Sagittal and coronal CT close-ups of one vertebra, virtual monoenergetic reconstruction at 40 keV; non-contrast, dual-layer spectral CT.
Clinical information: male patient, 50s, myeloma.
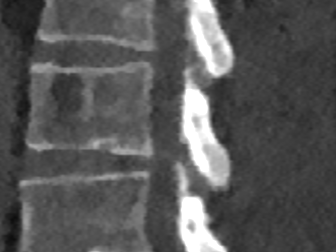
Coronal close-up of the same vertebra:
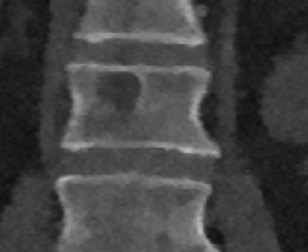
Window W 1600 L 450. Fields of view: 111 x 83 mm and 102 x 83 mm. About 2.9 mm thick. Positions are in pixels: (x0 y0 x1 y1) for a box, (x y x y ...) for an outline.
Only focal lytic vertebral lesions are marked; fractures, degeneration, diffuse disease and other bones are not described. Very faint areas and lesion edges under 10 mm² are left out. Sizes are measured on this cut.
The pictures show the thoracic and lumbar spine.
The pictures are centered on L1. Also in view: T12 and L2.
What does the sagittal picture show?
| Finding | Size | Location |
|---|---|---|
| osteolytic lesion | 17 x 12 mm | (49 73 84 122) |
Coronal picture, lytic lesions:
| Finding | Size | Location |
|---|---|---|
| osteolytic lesion | 18 x 14 mm | (97 71 140 120) |
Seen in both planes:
Sagittal (49 73 84 122) matches coronal (97 71 140 120); AP 12 mm, transverse 14 mm, craniocaudal 16 mm.